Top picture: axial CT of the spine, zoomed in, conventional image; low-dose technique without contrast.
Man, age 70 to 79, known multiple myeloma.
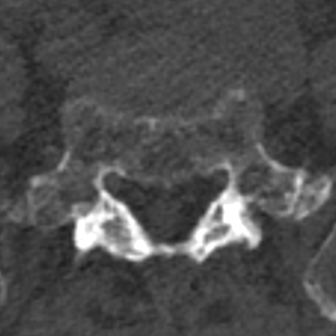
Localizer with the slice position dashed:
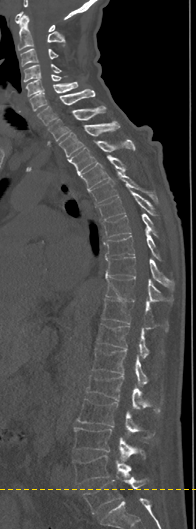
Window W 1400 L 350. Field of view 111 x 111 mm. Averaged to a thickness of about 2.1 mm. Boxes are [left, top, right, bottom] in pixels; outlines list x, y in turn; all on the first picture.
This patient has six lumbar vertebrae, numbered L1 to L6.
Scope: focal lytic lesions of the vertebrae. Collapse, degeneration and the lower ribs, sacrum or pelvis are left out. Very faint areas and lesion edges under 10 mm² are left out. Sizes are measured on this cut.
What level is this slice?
The slice passes through L6.
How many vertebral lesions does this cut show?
Three focal osteolytic lesions.
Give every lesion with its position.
Focal osteolytic lesion, 15 mm, outline [96, 126, 100, 129, 98, 142, 90, 152, 91, 162, 82, 160, 70, 162, 72, 153, 81, 146, 87, 132].
Focal osteolytic lesion, 16 mm, at [143, 146, 192, 174].
Focal osteolytic lesion, 15 mm, outline [201, 125, 210, 131, 224, 126, 228, 134, 238, 131, 242, 141, 239, 147, 233, 150, 226, 147, 215, 136, 201, 133, 199, 131].